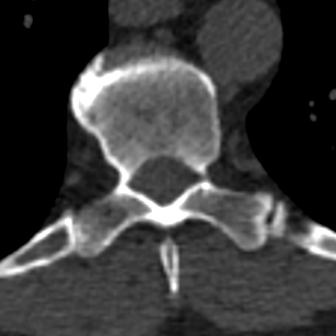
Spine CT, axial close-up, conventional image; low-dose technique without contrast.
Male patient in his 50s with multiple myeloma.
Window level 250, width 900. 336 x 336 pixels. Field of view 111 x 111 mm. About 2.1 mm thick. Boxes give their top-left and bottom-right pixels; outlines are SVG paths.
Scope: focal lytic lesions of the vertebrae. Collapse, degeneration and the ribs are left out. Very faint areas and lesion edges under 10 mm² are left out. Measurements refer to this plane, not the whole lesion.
The slice lies in the thoracic spine.
Levels in the slice: T8 and T9.
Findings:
8 x 6 mm osteolytic lesion, at x1=134 y1=106 x2=157 y2=123.
Total: one osteolytic lesion.